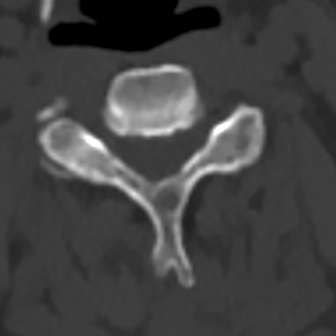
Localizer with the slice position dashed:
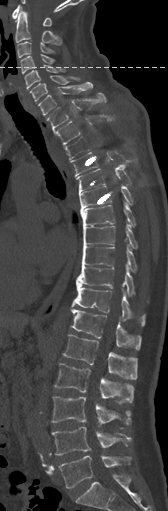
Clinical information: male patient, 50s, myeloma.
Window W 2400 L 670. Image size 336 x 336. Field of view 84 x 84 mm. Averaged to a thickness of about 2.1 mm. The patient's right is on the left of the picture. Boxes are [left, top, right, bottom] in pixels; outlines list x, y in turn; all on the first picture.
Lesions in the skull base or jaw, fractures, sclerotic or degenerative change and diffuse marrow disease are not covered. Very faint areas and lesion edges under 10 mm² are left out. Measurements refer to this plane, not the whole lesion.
First image: spine CT, axial close-up, 40 keV virtual monoenergetic image; unenhanced low-dose dual-energy scan.
Levels in the slice: C4 and C5.
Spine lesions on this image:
No lytic lesion is recorded on this cut.